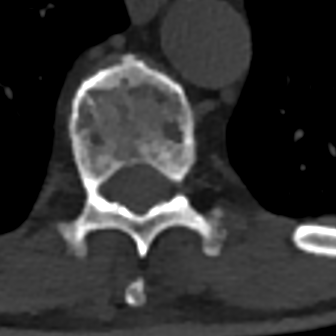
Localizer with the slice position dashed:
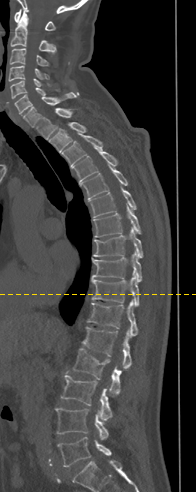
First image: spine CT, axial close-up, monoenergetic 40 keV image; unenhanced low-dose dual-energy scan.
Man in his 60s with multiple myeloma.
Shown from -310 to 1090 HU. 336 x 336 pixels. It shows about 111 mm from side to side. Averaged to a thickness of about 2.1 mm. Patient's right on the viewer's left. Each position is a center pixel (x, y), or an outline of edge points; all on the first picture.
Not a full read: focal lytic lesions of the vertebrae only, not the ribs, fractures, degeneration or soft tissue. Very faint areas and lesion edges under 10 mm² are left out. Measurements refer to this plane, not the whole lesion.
Levels in the slice: T9 and T10.
Recorded lesions:
- 8 mm focal osteolytic lesion, in 2 parts (size of the first), center (85, 117) and center (97, 138).
- 7 mm focal osteolytic lesion, in 2 parts (size of the first), center (138, 89) and center (160, 95).
- 8 mm focal osteolytic lesion, at center (171, 132).